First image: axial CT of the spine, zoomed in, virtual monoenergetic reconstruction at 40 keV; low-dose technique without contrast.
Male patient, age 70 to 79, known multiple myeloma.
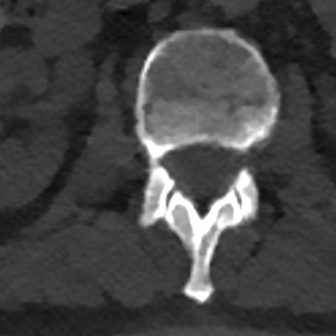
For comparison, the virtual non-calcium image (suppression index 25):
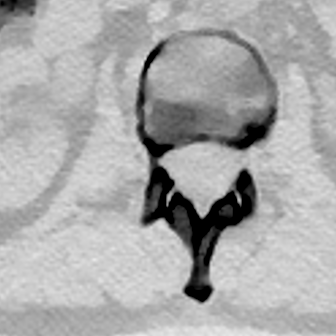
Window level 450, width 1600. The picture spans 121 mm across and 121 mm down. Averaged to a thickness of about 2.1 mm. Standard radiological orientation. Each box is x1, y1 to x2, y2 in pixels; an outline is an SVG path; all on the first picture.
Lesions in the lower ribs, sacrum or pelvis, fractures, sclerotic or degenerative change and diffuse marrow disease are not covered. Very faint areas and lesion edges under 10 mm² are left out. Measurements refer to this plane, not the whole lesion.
The slice lies in the lumbar spine.
Vertebra: x1=136 y1=28 x2=279 y2=225.
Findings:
No focal lytic lesion is marked on this image.